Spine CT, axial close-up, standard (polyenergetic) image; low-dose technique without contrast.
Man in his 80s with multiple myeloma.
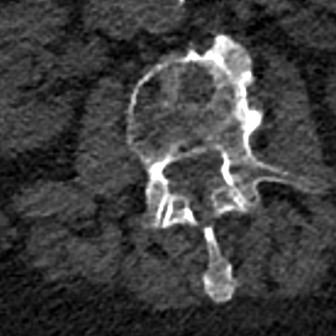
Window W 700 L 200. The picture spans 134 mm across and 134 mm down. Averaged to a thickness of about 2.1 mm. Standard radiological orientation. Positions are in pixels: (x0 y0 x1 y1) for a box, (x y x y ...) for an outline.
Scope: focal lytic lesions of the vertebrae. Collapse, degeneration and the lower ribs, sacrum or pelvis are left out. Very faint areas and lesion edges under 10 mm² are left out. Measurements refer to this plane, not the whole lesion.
The slice lies in the lumbar spine.
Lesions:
[{"label": "focal lytic lesion", "size": "26 by 8 mm", "location": "outline (151 77 159 79 159 92 154 102 146 103 142 108 145 112 145 124 149 131 147 136 142 139 139 136 145 128 138 114 134 112 134 109 138 102 138 94 141 87)", "density": "about -20 HU inside"},
{"label": "focal lytic lesion", "size": "16 by 14 mm", "location": "(180 65 215 104)", "density": "about 20 HU inside"}]